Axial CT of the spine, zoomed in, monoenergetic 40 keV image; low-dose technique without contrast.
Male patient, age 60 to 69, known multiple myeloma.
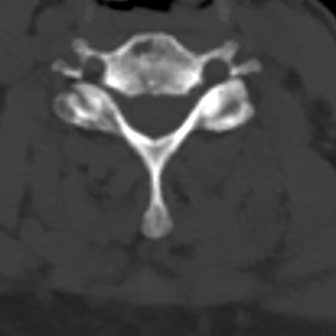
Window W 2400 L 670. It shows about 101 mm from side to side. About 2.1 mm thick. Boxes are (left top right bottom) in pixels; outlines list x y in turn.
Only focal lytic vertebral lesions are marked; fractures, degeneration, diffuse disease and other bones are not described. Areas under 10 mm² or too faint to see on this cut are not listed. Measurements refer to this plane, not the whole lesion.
Region: cervical spine.
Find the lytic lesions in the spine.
| Finding | Size | Location |
|---|---|---|
| lytic lesion | 0.7 x 0.4 cm | (132 42 152 54) |